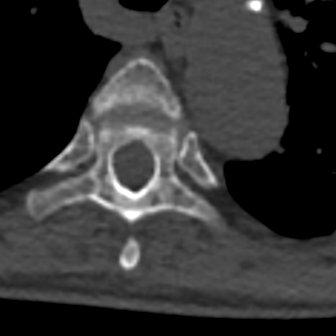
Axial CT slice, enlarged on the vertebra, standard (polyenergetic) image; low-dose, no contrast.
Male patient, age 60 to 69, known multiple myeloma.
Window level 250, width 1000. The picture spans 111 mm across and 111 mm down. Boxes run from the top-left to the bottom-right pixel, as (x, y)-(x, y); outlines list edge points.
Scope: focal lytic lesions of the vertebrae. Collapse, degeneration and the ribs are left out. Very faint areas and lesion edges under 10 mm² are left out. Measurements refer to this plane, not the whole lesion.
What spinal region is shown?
The slice lies in the thoracic spine.
The slice cuts parts of T4 and T5.
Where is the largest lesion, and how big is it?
No lytic lesion was outlined on this cut.